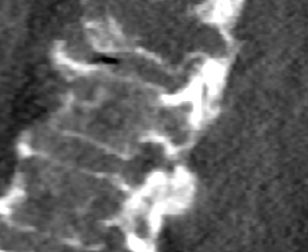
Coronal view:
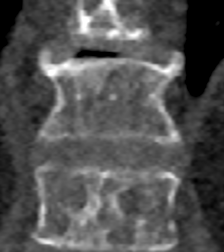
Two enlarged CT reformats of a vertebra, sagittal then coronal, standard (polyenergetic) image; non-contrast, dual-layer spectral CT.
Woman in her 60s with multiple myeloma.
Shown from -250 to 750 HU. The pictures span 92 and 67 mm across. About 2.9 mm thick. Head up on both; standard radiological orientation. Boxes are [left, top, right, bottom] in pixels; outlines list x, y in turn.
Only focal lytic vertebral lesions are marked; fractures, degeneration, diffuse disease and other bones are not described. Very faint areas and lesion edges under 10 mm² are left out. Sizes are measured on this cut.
Region: thoracic and lumbar spine.
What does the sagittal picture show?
Partly shown focal osteolytic lesion, outline [93, 0, 161, 2, 172, 28, 207, 26, 219, 36, 219, 43, 205, 51, 186, 51, 178, 63, 172, 63, 140, 45, 138, 37, 124, 30, 117, 19, 94, 17]; attenuation near 30 HU. Focal osteolytic lesion, 0.9 x 0.6 cm, at [69, 80, 99, 99]. Focal osteolytic lesion, 1.5 x 0.9 cm, outline [122, 87, 131, 91, 137, 98, 134, 101, 121, 99, 118, 102, 121, 110, 112, 116, 124, 119, 120, 129, 103, 130, 102, 125, 95, 122, 96, 112, 105, 103, 117, 98, 117, 93]; attenuation near 40 HU. Focal osteolytic lesion, 2.8 x 2.0 cm, in 2 parts (size of the first), outline [67, 173, 104, 181, 104, 189, 118, 204, 116, 210, 95, 222, 101, 233, 97, 241, 84, 243, 83, 234, 73, 228, 63, 213, 54, 214, 39, 229, 30, 222, 31, 216, 25, 211, 28, 197, 37, 188, 55, 192] and [28, 162, 41, 181]; attenuation near 60 HU.
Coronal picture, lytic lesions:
Focal osteolytic lesion, 2.4 x 1.8 cm, in 4 parts (size of the first), [108, 181, 170, 244], [48, 171, 83, 205], [48, 214, 69, 235] and [103, 182, 115, 194]; attenuation near 60 HU.